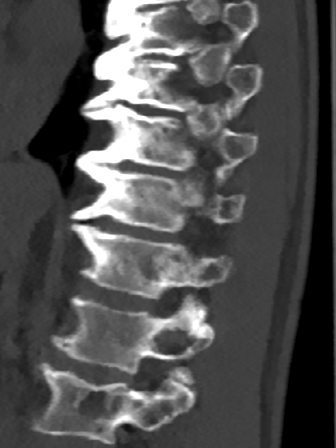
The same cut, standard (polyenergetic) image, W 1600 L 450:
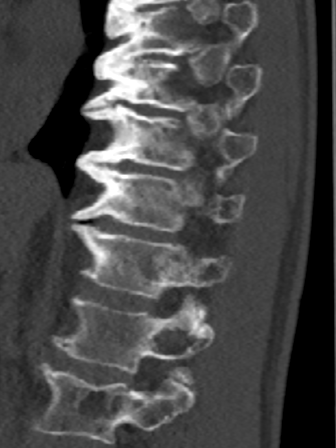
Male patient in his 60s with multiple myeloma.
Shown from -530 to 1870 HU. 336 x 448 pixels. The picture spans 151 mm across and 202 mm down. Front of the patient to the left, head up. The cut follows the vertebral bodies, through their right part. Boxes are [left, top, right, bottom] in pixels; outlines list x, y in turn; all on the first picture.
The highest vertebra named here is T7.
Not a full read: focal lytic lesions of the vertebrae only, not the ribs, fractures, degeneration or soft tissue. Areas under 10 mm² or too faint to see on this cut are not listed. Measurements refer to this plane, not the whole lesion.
First image: spine CT, sagittal reformat, monoenergetic 40 keV image; unenhanced low-dose dual-energy scan.
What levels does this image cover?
Vertebrae in view: T7 to L2.
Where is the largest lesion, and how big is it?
Focal lytic lesion, 18 x 11 mm, at [154, 330, 194, 354].
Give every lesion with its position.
Focal lytic lesion, 11 x 7 mm, at [141, 256, 157, 279].
Focal lytic lesion, 18 x 11 mm, at [154, 330, 194, 354].
Focal lytic lesion, 15 x 12 mm, seen as 2 separate areas, of which the first was measured, [78, 392, 107, 418] and [111, 397, 120, 410].